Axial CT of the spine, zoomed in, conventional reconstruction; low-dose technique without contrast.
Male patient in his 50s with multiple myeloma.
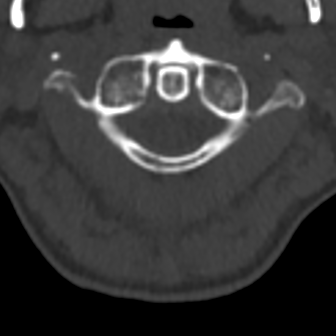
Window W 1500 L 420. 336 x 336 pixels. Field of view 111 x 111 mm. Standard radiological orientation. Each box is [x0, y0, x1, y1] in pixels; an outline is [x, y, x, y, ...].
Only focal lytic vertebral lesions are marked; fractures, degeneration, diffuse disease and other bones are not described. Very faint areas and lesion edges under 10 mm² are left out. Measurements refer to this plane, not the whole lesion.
The slice cuts parts of C1 and C2.
The vertebra's cross-section is at [44, 39, 305, 173].
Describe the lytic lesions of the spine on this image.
No lytic lesion was outlined on this cut.